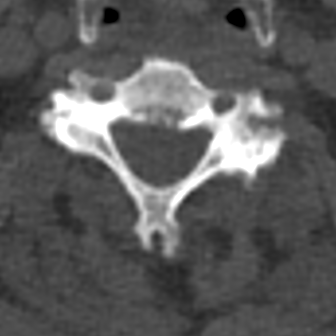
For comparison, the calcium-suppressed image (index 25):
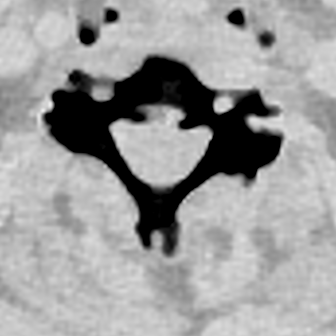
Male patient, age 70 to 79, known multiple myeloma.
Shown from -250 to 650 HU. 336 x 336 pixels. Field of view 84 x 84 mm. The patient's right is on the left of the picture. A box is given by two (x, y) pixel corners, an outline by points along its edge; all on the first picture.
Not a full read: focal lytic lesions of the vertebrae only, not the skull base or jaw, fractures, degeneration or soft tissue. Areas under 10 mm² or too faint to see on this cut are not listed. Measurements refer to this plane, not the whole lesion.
First image: transverse CT image centered on the spine, 80 keV virtual monoenergetic image; low-dose, no contrast.
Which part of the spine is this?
Region: cervical spine.
Level: C4.
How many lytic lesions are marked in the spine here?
No lytic lesion is recorded on this cut.